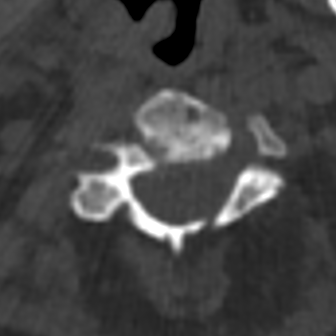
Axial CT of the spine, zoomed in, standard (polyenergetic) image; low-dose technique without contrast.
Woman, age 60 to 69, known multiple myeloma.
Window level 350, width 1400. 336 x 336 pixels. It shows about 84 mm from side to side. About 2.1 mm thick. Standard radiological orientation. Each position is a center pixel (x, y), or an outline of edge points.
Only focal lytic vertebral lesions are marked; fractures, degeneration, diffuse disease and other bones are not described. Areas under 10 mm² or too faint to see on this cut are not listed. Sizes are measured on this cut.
Levels in the slice: C2 and C3.
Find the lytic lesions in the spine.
No focal lytic lesion is marked on this image.